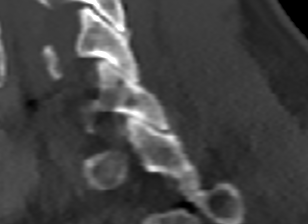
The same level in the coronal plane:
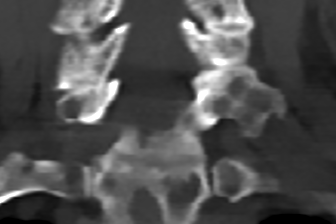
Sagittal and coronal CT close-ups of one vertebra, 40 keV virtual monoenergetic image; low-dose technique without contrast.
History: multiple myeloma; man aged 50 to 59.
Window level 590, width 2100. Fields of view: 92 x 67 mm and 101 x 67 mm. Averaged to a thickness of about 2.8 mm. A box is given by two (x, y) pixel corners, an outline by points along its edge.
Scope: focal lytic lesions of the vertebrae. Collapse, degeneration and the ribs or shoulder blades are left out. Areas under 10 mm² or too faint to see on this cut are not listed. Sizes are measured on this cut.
Region: cervical and thoracic spine.
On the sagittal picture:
Lytic lesion, 7 mm, at (98, 92)-(116, 111). Lytic lesion, 8 mm, at (210, 190)-(228, 215).
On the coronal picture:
6 mm lytic lesion, at (65, 99)-(78, 118). Partly shown lytic lesion, in 2 parts, (128, 191)-(160, 223) and (170, 176)-(199, 208).